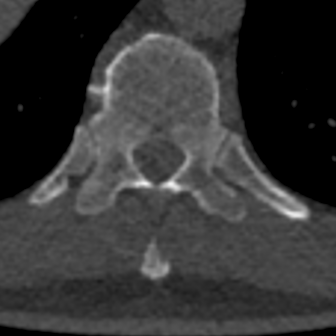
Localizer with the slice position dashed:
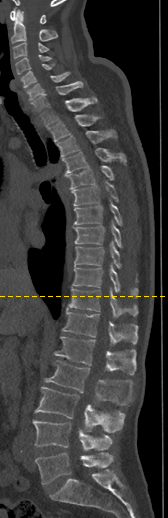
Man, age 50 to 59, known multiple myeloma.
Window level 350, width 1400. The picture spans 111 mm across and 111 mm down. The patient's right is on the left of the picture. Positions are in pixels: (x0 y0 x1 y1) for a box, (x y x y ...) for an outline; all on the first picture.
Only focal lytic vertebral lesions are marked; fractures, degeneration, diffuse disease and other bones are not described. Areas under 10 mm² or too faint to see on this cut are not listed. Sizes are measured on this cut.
Top picture: spine CT, axial close-up, conventional reconstruction; non-contrast, dual-layer spectral CT.
The slice cuts parts of T10 and T11.
The vertebra's cross-section is at (74 31 244 220).
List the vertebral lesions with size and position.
- Focal lytic lesion, 0.8 x 0.6 cm, at (192 167 212 189).